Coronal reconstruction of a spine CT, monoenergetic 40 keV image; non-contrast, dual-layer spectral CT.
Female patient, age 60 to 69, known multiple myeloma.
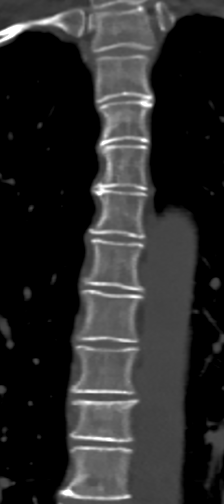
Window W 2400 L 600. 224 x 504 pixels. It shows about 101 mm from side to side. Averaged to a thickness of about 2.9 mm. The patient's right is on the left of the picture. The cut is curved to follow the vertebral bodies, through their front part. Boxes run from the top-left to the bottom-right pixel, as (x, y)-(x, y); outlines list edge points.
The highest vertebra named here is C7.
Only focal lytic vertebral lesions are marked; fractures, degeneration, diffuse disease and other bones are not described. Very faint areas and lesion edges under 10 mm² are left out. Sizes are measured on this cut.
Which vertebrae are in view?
Levels shown: C7 to T10.
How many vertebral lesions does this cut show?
Six focal lytic lesions.
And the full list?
5 x 4 mm focal lytic lesion, at (102, 63)-(112, 71).
7 x 4 mm focal lytic lesion, at (130, 122)-(142, 135).
14 x 3 mm focal lytic lesion, in 2 parts (size of the first), (113, 152)-(121, 181) and (126, 166)-(140, 183).
6 x 4 mm focal lytic lesion, at (128, 196)-(136, 207).
6 x 5 mm focal lytic lesion, at (117, 355)-(128, 365).
5 x 3 mm focal lytic lesion, at (87, 478)-(97, 485).